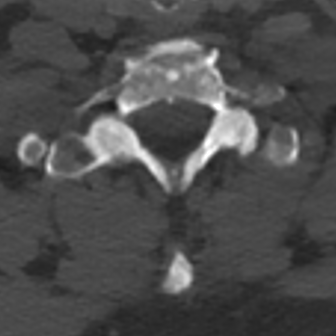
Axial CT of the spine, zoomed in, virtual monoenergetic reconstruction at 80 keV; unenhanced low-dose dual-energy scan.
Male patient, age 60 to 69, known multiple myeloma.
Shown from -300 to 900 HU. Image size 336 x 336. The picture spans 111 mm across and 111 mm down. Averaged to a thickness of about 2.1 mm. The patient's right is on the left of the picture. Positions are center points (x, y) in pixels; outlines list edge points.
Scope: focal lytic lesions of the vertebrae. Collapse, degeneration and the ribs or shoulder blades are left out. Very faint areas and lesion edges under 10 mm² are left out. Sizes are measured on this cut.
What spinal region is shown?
Region: cervical and thoracic spine.
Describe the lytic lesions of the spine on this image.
No lytic lesion was outlined on this cut.